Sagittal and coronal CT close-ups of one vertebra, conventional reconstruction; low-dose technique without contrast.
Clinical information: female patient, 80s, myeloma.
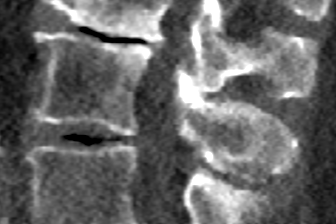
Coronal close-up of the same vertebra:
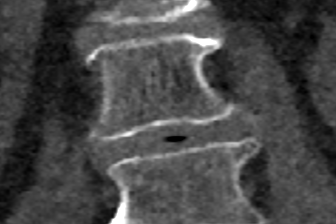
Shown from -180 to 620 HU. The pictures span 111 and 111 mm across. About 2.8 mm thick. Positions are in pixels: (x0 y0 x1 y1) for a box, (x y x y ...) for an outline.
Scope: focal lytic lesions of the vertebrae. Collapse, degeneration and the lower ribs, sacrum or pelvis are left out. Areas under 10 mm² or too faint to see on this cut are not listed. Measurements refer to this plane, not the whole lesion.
Region: lumbar spine.
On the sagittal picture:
[{"label": "focal lytic lesion", "size": "1.2 x 0.9 cm", "location": "(57 65 88 91)"}]
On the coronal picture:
[{"label": "focal lytic lesion", "size": "0.6 x 0.3 cm", "location": "(157 55 167 72)"},
{"label": "focal lytic lesion", "size": "0.9 x 0.7 cm", "location": "(171 67 193 92)"}]
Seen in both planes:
The lesion at (57 65 88 91) (sagittal) is the one at (171 67 193 92) (coronal): 10 mm front to back, 7 mm side to side, 9 mm tall.